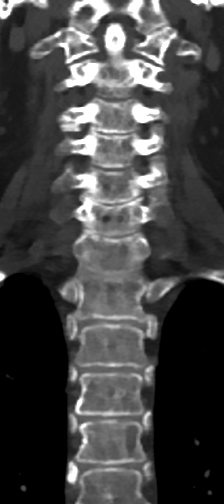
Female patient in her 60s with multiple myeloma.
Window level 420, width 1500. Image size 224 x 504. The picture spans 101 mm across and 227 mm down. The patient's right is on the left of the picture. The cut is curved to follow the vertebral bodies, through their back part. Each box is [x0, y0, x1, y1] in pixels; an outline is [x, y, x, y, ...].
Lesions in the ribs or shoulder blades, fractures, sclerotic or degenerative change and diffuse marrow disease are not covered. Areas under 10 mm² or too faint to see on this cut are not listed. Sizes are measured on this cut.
Spine CT, coronal reformat, monoenergetic 40 keV image; non-contrast, dual-layer spectral CT.
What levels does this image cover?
The image shows C1 to T5.
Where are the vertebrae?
C1: [31, 26, 200, 64]; C2: [56, 23, 171, 92]; C3: [58, 99, 167, 132]; C4: [56, 124, 163, 166]; C5: [52, 159, 168, 202]; C6: [52, 189, 169, 235]; C7: [34, 230, 180, 274]; T1: [75, 268, 146, 319]; T2: [77, 325, 146, 367]; T3: [75, 372, 143, 415]; T4: [75, 421, 145, 464]; T5: [75, 469, 147, 503]
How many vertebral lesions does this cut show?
Four focal osteolytic lesions.
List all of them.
- 5 x 4 mm focal osteolytic lesion, at [119, 246, 127, 256].
- 6 x 2 mm focal osteolytic lesion, at [126, 285, 137, 290].
- 11 x 4 mm focal osteolytic lesion, at [126, 426, 135, 450].
- Partly shown focal osteolytic lesion, at [81, 485, 95, 503].